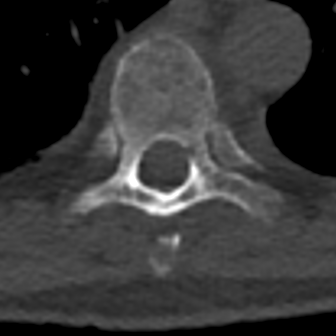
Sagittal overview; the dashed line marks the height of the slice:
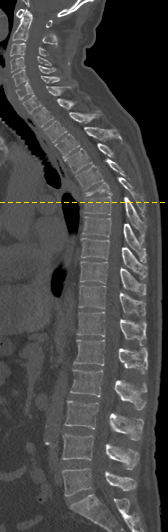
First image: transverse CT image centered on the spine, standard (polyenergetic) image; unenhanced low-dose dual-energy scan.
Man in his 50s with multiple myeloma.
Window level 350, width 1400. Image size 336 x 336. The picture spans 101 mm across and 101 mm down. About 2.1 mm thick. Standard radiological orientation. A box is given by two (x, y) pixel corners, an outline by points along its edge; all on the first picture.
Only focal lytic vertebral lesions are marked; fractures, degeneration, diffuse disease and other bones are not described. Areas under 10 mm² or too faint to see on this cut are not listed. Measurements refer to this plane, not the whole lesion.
Levels in the slice: T6 and T7.
Vertebra: (68, 33)-(282, 218).
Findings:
Focal lytic lesion, 8 mm, at (131, 53)-(155, 65).
Focal lytic lesion, 6 mm, at (150, 75)-(168, 91).